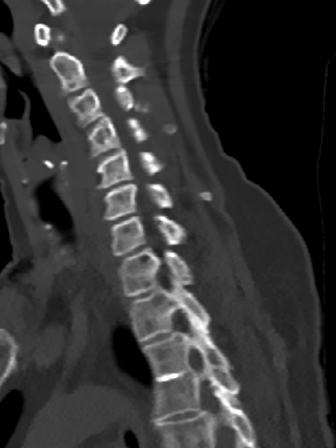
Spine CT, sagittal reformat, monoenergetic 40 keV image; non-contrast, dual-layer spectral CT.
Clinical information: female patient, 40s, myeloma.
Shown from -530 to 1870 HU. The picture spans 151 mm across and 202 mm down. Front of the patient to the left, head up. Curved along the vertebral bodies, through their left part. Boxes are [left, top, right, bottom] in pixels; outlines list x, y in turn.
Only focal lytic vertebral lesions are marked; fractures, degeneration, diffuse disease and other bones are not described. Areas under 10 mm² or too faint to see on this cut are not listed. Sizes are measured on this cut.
The image shows C1 to T5.
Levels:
C1: [35, 24, 126, 45]; C2: [50, 51, 142, 91]; C3: [69, 86, 138, 122]; C4: [89, 116, 175, 155]; C5: [98, 150, 157, 188]; C6: [104, 184, 209, 219]; C7: [111, 215, 183, 255]; T1: [119, 249, 192, 296]; T2: [130, 280, 209, 340]; T3: [143, 318, 227, 380]; T4: [154, 362, 238, 418]; T5: [158, 394, 255, 447]
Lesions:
Focal osteolytic lesion, 4 x 3 mm, at [139, 255, 148, 262]. 6 x 3 mm focal osteolytic lesion, at [145, 319, 152, 331]. Focal osteolytic lesion, 5 x 4 mm, at [153, 295, 162, 304]. Focal osteolytic lesion, 5 x 3 mm, at [157, 349, 164, 360]. Focal osteolytic lesion, partly visible, seen as 2 separate areas, [176, 432, 187, 447] and [198, 438, 207, 447].
Summary: five focal osteolytic lesions.